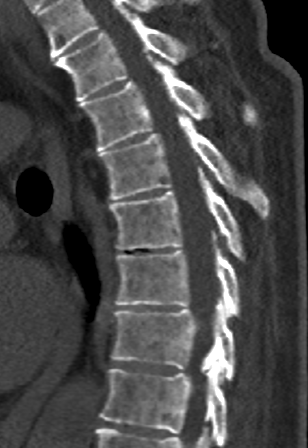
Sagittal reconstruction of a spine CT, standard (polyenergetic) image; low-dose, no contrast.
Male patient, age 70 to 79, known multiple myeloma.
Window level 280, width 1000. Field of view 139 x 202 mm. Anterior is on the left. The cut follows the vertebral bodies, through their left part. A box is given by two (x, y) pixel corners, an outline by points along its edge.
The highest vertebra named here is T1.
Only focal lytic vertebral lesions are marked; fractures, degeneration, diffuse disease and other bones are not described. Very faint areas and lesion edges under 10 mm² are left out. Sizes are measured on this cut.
Vertebrae in view: T1 to T10.
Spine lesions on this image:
6 x 5 mm focal osteolytic lesion, at (55, 34)-(65, 47).
5 x 3 mm focal osteolytic lesion, at (142, 205)-(149, 213).